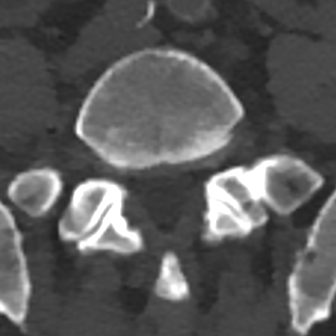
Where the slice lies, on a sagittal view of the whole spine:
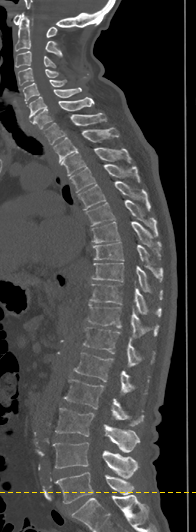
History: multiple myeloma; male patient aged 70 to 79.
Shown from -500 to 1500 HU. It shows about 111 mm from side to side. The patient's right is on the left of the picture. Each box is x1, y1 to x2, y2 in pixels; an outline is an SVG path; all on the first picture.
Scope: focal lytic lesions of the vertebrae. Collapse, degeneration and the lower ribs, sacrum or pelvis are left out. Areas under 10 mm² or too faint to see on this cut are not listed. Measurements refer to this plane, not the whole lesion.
First image: axial CT of the spine, zoomed in, virtual monoenergetic reconstruction at 40 keV; non-contrast, dual-layer spectral CT.
This is L5.
Vertebra: x1=74 y1=48 x2=250 y2=299.
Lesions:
No lytic lesion is recorded on this cut.